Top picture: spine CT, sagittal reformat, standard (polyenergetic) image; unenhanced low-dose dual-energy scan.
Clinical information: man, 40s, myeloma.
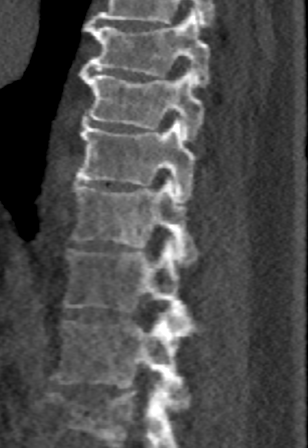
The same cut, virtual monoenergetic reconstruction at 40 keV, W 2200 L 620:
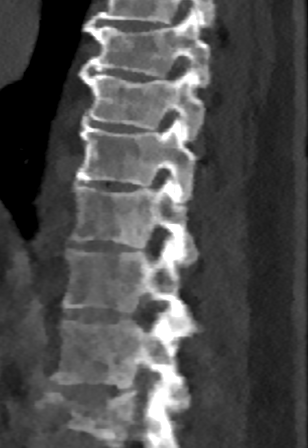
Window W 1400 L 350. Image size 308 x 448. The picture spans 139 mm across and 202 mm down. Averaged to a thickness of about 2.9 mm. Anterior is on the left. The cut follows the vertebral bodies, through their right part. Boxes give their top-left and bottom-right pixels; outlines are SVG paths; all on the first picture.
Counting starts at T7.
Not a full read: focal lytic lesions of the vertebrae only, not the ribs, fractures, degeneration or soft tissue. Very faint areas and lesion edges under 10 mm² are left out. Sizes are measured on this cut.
Levels shown: T7 to L2.
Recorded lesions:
| Label | Size on this cut | Position |
|---|---|---|
| focal lytic lesion | 0.6 x 0.2 cm | x1=119 y1=88 x2=123 y2=100 |
| focal lytic lesion | 1.0 x 0.6 cm | x1=78 y1=221 x2=97 y2=235 |
| focal lytic lesion | 1.3 x 0.6 cm | x1=86 y1=197 x2=113 y2=210 |
| focal lytic lesion | 0.7 x 0.4 cm | x1=159 y1=205 x2=170 y2=216 |
| focal lytic lesion | 0.7 x 0.4 cm | x1=93 y1=361 x2=107 y2=371 |
| focal lytic lesion | 1.2 x 1.0 cm | seen as 2 separate areas, of which the first was measured, x1=50 y1=406 x2=71 y2=429 and x1=83 y1=404 x2=105 y2=416 |